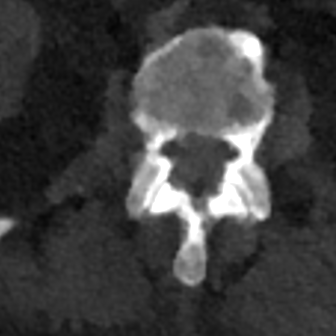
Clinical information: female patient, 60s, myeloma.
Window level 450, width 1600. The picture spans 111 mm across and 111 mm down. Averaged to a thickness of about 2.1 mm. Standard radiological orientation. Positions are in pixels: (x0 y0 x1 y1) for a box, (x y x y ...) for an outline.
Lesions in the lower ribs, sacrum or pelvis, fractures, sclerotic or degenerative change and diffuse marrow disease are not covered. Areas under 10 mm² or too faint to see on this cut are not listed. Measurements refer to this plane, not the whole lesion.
Spine CT, axial close-up, 40 keV virtual monoenergetic image; low-dose, no contrast.
The slice lies in the lumbar spine.
The slice cuts parts of L1 and L2.
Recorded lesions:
Osteolytic lesion, 8 by 7 mm, at (197 37 220 57). Osteolytic lesion, 9 by 8 mm, at (227 94 252 118).
Summary: two osteolytic lesions.